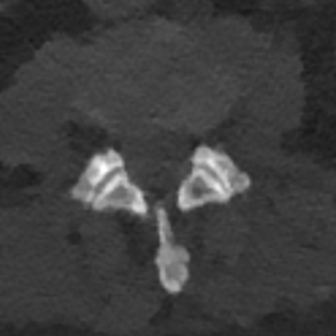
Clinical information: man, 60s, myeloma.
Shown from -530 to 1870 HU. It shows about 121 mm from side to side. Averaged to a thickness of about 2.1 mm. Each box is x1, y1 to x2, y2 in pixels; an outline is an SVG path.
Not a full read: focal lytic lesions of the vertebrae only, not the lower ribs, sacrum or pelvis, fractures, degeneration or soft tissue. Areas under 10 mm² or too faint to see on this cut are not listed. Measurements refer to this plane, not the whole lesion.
Axial CT slice, enlarged on the vertebra, 40 keV virtual monoenergetic image; low-dose, no contrast.
Lumbar spine.
The slice cuts parts of L3 and L4.
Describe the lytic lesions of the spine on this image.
No lytic lesion was outlined on this cut.